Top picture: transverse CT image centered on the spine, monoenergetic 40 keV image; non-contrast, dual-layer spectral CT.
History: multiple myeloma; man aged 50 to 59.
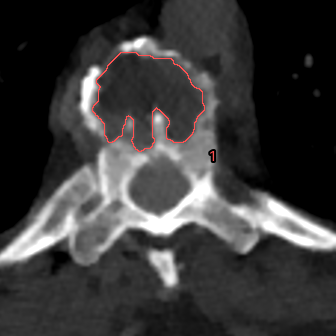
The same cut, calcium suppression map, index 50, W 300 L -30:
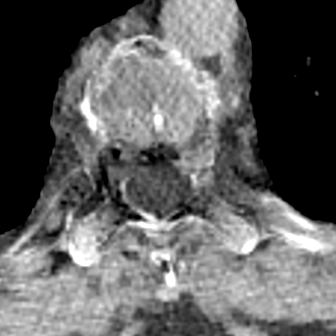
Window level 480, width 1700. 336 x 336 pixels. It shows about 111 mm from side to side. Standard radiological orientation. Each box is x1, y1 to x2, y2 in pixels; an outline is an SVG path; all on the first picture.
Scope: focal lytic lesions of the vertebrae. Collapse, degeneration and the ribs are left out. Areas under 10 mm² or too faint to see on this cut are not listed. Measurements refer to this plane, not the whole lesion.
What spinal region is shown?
The slice lies in the thoracic spine.
Levels in the slice: T9 and T10.
Vertebra: x1=69 y1=36 x2=258 y2=265.
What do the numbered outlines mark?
1. Focal osteolytic lesion, 3.6 x 3.2 cm, outline M121 53L170 59L201 92L203 109L184 140L167 137L170 120L156 106L151 111L149 147L139 150L134 145V119L128 114L121 134L108 140L105 123L93 110L101 87L97 80Z.